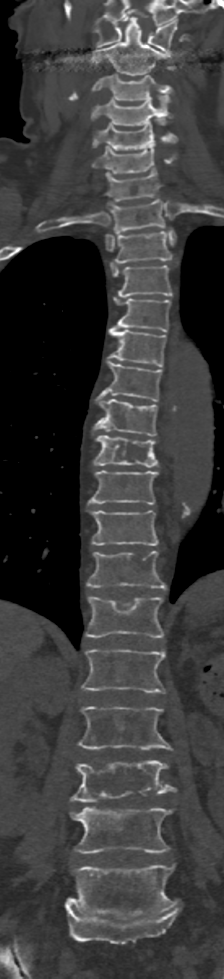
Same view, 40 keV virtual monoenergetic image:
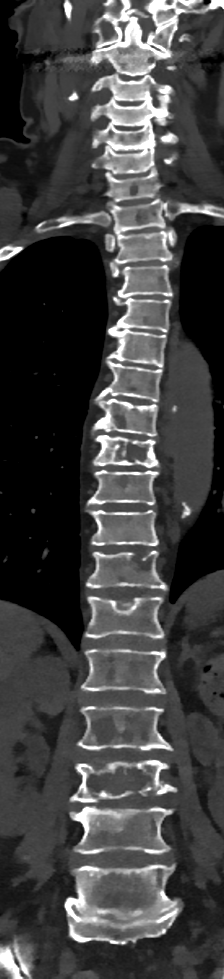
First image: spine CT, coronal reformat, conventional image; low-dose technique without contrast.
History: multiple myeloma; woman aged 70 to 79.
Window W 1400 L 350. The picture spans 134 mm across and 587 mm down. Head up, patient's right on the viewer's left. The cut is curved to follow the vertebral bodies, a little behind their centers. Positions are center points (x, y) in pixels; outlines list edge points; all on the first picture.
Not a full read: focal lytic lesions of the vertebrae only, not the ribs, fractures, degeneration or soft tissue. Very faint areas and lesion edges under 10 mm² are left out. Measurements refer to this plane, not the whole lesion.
Vertebrae in view: C1 to L5.
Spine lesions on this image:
| Finding | Size | Location |
|---|---|---|
| osteolytic lesion | 12 x 8 mm | center (106, 29) |
| osteolytic lesion | 6 x 4 mm | center (110, 134) |
| osteolytic lesion | 6 x 4 mm | center (138, 136) |
| osteolytic lesion | 6 x 5 mm | center (133, 190) |
| osteolytic lesion | 10 x 7 mm | center (120, 421) |
| osteolytic lesion | 22 x 12 mm | center (131, 451) |
| osteolytic lesion | 10 x 8 mm | center (127, 481) |
| osteolytic lesion | 14 x 10 mm | center (142, 562) |
| osteolytic lesion | 7 x 4 mm | center (110, 673) |
| osteolytic lesion | 22 x 16 mm | outline (109, 716) (111, 716) (111, 723) (114, 725) (116, 732) (124, 732) (124, 735) (114, 736) (108, 742) (101, 744) (97, 739) (96, 732) (94, 729) (91, 731) (91, 736) (91, 722) (97, 722) (99, 719) (101, 720) (102, 718) |
| osteolytic lesion | 39 x 15 mm | outline (119, 767) (124, 769) (127, 775) (130, 769) (142, 770) (143, 775) (150, 777) (150, 782) (139, 790) (116, 790) (111, 792) (107, 785) (99, 792) (93, 791) (92, 788) (86, 785) (91, 775) (114, 773) |